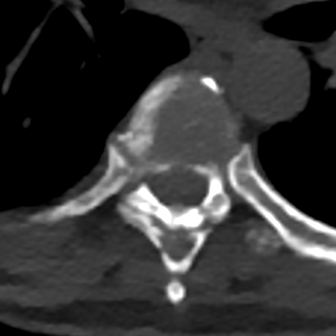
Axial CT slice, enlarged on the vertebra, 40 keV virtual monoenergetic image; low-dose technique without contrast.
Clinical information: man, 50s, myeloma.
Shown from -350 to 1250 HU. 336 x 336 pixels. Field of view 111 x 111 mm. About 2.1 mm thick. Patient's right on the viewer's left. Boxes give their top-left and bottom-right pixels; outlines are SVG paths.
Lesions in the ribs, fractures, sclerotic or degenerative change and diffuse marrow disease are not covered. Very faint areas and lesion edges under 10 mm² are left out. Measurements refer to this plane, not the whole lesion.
Region: thoracic spine.
Recorded lesions:
| Label | Size on this cut | Position |
|---|---|---|
| lytic lesion | 8 x 5 mm | x1=171 y1=239 x2=191 y2=258 |